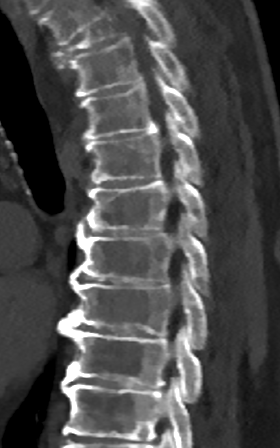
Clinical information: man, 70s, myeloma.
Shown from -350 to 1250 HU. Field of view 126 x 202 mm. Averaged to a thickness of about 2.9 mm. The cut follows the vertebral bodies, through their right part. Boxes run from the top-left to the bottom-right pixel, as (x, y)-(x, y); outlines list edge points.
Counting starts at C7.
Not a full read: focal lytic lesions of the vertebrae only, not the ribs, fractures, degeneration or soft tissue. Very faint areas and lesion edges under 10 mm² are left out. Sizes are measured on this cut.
Sagittal CT reformat of the spine, virtual monoenergetic reconstruction at 40 keV; low-dose technique without contrast.
Levels shown: C7 to T11.
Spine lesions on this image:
| Finding | Size | Location |
|---|---|---|
| focal osteolytic lesion | 17 mm | (81, 392)-(119, 415) |